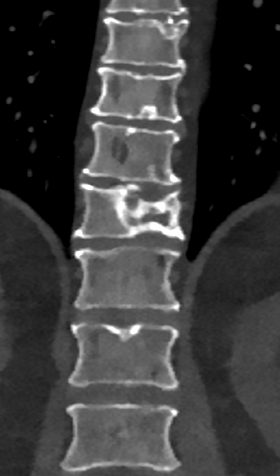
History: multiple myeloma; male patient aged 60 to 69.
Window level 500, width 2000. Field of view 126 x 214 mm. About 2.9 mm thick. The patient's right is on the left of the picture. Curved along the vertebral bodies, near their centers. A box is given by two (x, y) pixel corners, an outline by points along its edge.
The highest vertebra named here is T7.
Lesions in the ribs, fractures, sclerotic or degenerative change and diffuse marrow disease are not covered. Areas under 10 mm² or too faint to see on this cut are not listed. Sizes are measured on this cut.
Spine CT, coronal reformat, 40 keV virtual monoenergetic image; unenhanced low-dose dual-energy scan.
Vertebrae in view: T7 to L2.
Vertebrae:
T7: (107, 0)-(185, 14)
T8: (101, 17)-(189, 67)
T9: (91, 68)-(182, 122)
T10: (83, 122)-(178, 184)
T11: (74, 184)-(184, 239)
T12: (75, 248)-(178, 309)
L1: (69, 323)-(178, 388)
L2: (60, 404)-(179, 470)
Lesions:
Focal lytic lesion, 12 mm, at (108, 76)-(120, 102).
Focal lytic lesion, 12 mm, at (158, 80)-(172, 106).
Focal lytic lesion, 13 mm, at (112, 137)-(128, 164).
Focal lytic lesion, 8 mm, at (125, 193)-(140, 208).
Focal lytic lesion, 12 mm, at (142, 214)-(168, 224).
Focal lytic lesion, 6 mm, at (156, 255)-(165, 266).